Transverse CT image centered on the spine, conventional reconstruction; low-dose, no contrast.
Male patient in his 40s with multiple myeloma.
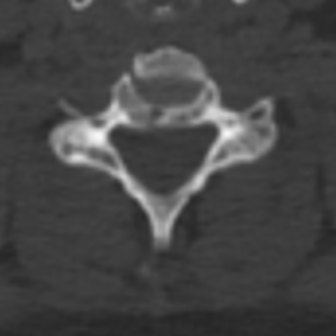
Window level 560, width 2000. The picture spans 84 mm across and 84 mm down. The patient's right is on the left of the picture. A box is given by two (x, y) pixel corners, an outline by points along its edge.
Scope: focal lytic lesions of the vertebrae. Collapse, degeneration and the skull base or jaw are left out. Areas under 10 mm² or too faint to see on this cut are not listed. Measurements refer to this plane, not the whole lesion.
The slice lies in the cervical spine.
The slice cuts parts of C5 and C6.
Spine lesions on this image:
No focal lytic lesion is marked on this image.